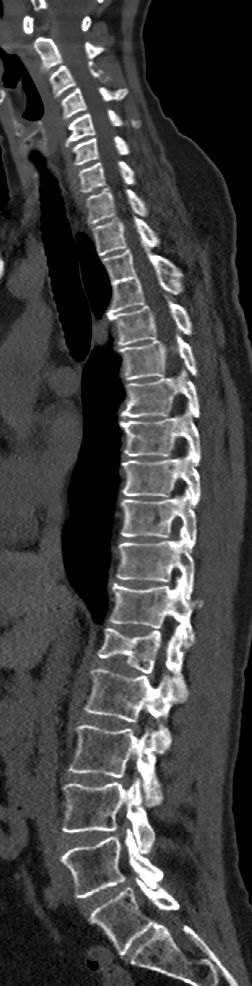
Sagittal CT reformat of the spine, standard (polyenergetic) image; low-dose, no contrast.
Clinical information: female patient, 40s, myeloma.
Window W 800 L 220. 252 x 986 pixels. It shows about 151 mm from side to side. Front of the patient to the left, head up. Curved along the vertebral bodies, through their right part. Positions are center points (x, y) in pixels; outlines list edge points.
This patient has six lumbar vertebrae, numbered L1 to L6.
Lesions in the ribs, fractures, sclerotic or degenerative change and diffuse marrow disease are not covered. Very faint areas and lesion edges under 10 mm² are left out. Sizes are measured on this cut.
The image shows C1 to L6.
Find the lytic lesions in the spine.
[{"label": "focal lytic lesion", "size": "6 x 4 mm", "location": "center (43, 48)"},
{"label": "focal lytic lesion", "size": "5 x 3 mm", "location": "center (131, 287)"},
{"label": "focal lytic lesion", "size": "5 x 3 mm", "location": "center (144, 316)"},
{"label": "focal lytic lesion", "size": "6 x 5 mm", "location": "center (135, 446)"},
{"label": "focal lytic lesion", "size": "6 x 3 mm", "location": "center (155, 447)"},
{"label": "focal lytic lesion", "size": "5 x 3 mm", "location": "center (144, 482)"},
{"label": "focal lytic lesion", "size": "9 x 5 mm", "location": "center (156, 518)"},
{"label": "focal lytic lesion", "size": "7 x 4 mm", "location": "center (138, 602)"},
{"label": "focal lytic lesion", "size": "6 x 4 mm", "location": "center (143, 665)"},
{"label": "focal lytic lesion", "size": "8 x 7 mm", "location": "in 2 parts (size of the first), center (109, 692) and center (108, 702)"},
{"label": "focal lytic lesion", "size": "7 x 4 mm", "location": "center (87, 818)"},
{"label": "focal lytic lesion", "size": "8 x 3 mm", "location": "center (108, 822)"}]